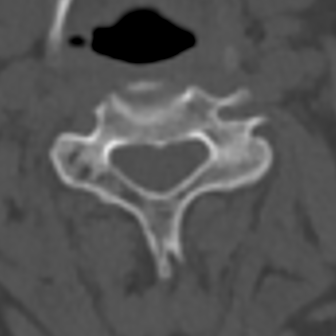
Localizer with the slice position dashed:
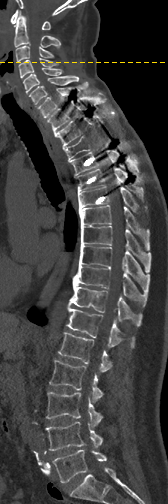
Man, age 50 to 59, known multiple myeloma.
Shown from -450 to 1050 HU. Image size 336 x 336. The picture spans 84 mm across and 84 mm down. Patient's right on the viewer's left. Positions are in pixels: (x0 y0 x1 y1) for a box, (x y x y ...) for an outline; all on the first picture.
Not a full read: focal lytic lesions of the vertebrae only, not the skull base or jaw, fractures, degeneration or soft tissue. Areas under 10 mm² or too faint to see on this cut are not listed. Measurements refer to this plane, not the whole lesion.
First image: axial CT of the spine, zoomed in, conventional reconstruction; unenhanced low-dose dual-energy scan.
The slice passes through C4.
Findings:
No focal lytic lesion is marked on this image.